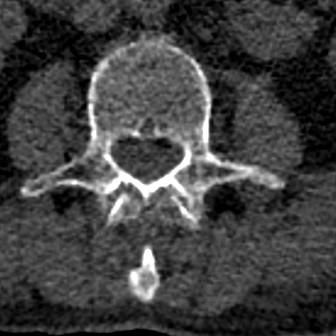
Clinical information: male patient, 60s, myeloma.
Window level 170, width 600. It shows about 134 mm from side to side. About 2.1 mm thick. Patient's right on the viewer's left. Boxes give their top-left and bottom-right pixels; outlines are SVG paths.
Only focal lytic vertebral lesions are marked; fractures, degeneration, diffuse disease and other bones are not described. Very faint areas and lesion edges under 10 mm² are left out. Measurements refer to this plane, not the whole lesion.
Axial CT slice, enlarged on the vertebra, conventional reconstruction; low-dose, no contrast.
The slice lies in the lumbar spine.
The slice cuts parts of L2 and L3.
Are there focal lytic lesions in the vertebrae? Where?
[{"label": "focal lytic lesion", "size": "8 x 5 mm", "location": "x1=65 y1=165 x2=85 y2=176"}]